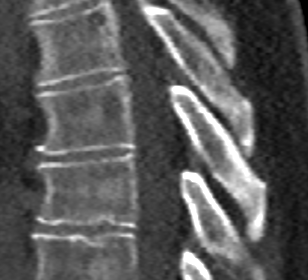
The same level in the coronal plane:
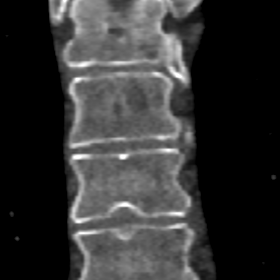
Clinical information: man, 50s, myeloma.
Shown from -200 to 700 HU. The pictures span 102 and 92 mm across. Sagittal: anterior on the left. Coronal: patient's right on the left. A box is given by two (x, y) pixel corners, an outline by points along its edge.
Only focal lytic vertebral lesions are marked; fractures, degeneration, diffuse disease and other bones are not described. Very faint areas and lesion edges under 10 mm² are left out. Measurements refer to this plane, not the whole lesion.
Spine CT, one level in sagittal and coronal reformats, conventional image; non-contrast, dual-layer spectral CT.
Thoracic spine.
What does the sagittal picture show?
7 x 5 mm osteolytic lesion, at (87, 13)-(105, 30). Osteolytic lesion, 10 x 6 mm, at (103, 93)-(120, 119).
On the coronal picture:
10 x 6 mm osteolytic lesion, at (129, 84)-(148, 112). Osteolytic lesion, 4 x 4 mm, at (152, 92)-(163, 105).
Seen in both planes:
The lesion at (103, 93)-(120, 119) (sagittal) is the one at (129, 84)-(148, 112) (coronal): 6 mm front to back, 6 mm side to side, 9 mm tall.